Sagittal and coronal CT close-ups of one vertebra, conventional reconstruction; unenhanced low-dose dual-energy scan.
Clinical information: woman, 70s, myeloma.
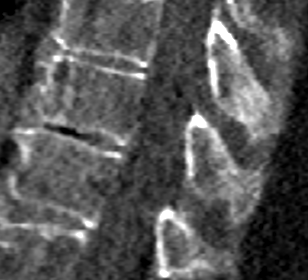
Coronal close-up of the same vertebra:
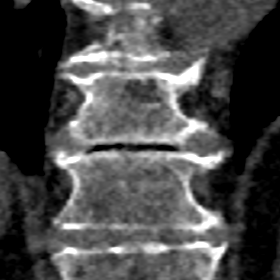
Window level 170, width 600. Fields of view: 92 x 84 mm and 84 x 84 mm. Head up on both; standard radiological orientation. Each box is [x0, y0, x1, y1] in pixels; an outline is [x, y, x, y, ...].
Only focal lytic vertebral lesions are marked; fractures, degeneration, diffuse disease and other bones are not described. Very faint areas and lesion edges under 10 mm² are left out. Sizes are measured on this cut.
Thoracic spine.
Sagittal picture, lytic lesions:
Partly visible focal osteolytic lesion, outline [86, 0, 102, 0, 106, 2, 105, 6, 110, 8, 110, 12, 98, 13, 92, 22, 94, 27, 90, 29, 82, 28, 86, 20]. Focal osteolytic lesion, 7 by 4 mm, at [54, 61, 67, 84].
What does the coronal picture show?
12 by 8 mm focal osteolytic lesion, outline [148, 77, 156, 81, 156, 93, 160, 102, 133, 101, 125, 92, 125, 86, 133, 79, 145, 83].
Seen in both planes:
The lesion at [54, 61, 67, 84] (sagittal) is the one at [125, 77, 160, 102] (coronal): 4 mm front to back, 11 mm side to side, 8 mm tall.